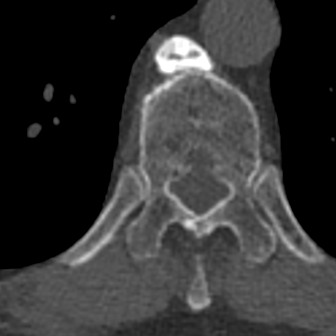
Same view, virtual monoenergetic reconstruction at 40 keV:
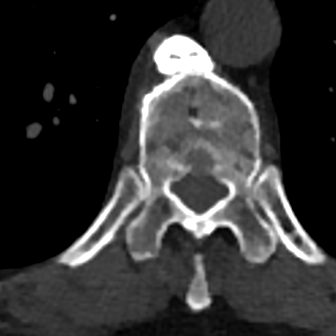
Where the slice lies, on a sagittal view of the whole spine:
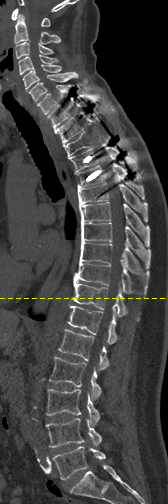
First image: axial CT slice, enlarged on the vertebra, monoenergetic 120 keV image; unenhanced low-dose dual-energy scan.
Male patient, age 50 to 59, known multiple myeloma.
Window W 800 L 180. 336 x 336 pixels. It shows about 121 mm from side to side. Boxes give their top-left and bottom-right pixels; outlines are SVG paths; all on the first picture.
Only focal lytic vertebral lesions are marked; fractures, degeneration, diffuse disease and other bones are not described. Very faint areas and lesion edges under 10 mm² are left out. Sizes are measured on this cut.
The slice cuts parts of T10 and T11.
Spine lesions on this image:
5 x 3 mm focal lytic lesion, at x1=164 y1=141 x2=177 y2=150.